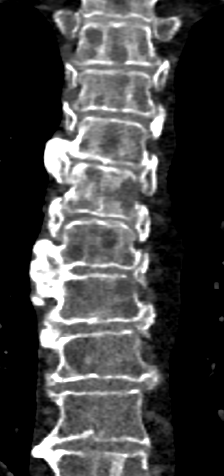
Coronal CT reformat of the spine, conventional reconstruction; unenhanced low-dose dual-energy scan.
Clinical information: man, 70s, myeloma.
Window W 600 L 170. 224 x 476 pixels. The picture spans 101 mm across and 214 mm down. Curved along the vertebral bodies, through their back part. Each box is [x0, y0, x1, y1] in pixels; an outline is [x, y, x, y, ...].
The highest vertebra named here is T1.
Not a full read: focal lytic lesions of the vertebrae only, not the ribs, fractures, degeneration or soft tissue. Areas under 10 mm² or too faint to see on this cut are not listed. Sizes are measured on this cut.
Levels shown: T1 to T10.
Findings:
| Finding | Size | Location |
|---|---|---|
| lytic lesion | 13 by 8 mm, about 60 HU inside | [85, 28, 102, 57] |
| lytic lesion | 9 by 7 mm, about 70 HU inside | [110, 44, 126, 62] |
| lytic lesion | 8 by 4 mm | [138, 36, 147, 53] |
| lytic lesion | 6 by 4 mm | [94, 94, 103, 105] |
| lytic lesion | 7 by 5 mm | [113, 76, 128, 86] |
| lytic lesion | 12 by 6 mm, about 70 HU inside | [133, 87, 147, 110] |
| lytic lesion | 14 by 8 mm, about 60 HU inside | [101, 123, 120, 150] |
| lytic lesion | 6 by 4 mm | [88, 169, 97, 179] |
| lytic lesion | 13 by 9 mm, about 60 HU inside | [116, 179, 137, 208] |
| lytic lesion | 8 by 7 mm | [67, 245, 82, 259] |
| lytic lesion | 9 by 7 mm, about 30 HU inside | [101, 230, 115, 248] |
| lytic lesion | 5 by 4 mm | [124, 256, 132, 264] |
| lytic lesion | 8 by 7 mm, about 40 HU inside | [67, 281, 83, 296] |
| lytic lesion | 9 by 8 mm, about 40 HU inside | seen as 2 separate areas, of which the first was measured, [115, 279, 132, 295] and [122, 300, 137, 316] |
| lytic lesion | 18 by 13 mm, about 40 HU inside | [64, 336, 93, 372] |
| lytic lesion | 10 by 6 mm, about 40 HU inside | [120, 363, 141, 376] |
| lytic lesion | 12 by 9 mm, about 60 HU inside | [64, 395, 84, 419] |
| lytic lesion | 13 by 9 mm, about 40 HU inside | [59, 455, 87, 474] |
| lytic lesion | partly visible, about 50 HU inside | seen as 2 separate areas, [123, 457, 143, 475] and [98, 467, 108, 475] |